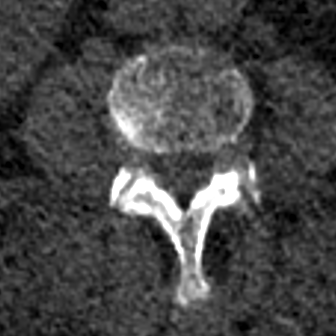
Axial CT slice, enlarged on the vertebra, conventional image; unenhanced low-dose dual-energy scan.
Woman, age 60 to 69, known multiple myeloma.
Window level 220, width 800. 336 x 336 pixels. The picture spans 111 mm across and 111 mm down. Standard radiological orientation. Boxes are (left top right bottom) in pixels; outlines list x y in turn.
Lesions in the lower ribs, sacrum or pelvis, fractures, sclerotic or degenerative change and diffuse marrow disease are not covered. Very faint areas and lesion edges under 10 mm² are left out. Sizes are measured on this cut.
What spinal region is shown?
The slice lies in the lumbar spine.
Vertebra: (107 46 251 305).
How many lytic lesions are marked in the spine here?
One focal lytic lesion.
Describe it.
15 by 8 mm focal lytic lesion, in 2 parts (size of the first), (214 83 239 124) and (148 53 191 72).